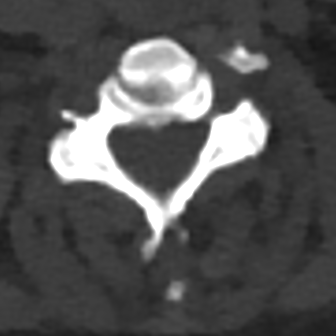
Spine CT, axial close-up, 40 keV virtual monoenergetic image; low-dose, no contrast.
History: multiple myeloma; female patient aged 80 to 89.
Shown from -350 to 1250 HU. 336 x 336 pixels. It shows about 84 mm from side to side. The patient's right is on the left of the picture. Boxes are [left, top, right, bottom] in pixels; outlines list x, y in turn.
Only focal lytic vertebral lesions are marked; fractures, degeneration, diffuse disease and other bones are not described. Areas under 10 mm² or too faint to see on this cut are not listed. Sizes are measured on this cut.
The slice lies in the cervical spine.
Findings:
No focal lytic lesion is marked on this image.